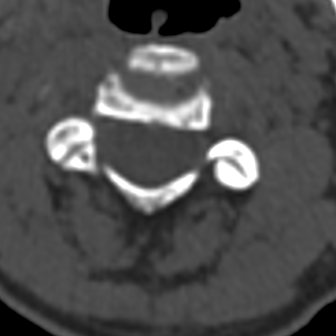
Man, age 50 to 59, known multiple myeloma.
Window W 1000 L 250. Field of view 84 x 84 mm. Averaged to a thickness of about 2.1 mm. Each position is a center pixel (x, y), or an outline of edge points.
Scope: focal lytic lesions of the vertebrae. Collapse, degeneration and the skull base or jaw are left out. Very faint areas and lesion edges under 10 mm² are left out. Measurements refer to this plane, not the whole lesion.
Spine CT, axial close-up, standard (polyenergetic) image; non-contrast, dual-layer spectral CT.
Region: cervical spine.
Findings:
No focal lytic lesion is marked on this image.